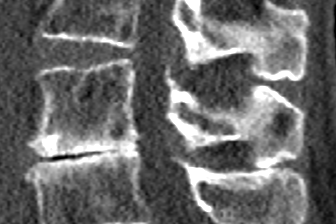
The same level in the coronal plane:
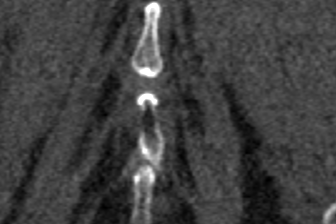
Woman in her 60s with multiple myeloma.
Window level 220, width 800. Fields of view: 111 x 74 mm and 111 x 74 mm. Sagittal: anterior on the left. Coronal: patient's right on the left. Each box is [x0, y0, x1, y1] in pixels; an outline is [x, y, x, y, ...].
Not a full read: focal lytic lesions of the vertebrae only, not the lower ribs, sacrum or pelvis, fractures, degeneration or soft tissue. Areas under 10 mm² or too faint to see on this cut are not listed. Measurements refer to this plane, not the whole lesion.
Two enlarged CT reformats of a vertebra, sagittal then coronal, conventional image; low-dose technique without contrast.
The pictures show the lumbar spine.
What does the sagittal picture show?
0.6 x 0.4 cm focal osteolytic lesion, at [80, 85, 92, 101].
0.8 x 0.6 cm focal osteolytic lesion, at [273, 113, 290, 136].
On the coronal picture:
0.8 x 0.5 cm focal osteolytic lesion, at [142, 108, 156, 133].
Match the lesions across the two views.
Sagittal [273, 113, 290, 136] matches coronal [142, 108, 156, 133].